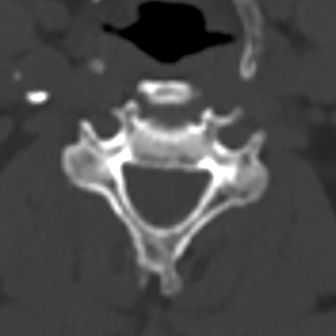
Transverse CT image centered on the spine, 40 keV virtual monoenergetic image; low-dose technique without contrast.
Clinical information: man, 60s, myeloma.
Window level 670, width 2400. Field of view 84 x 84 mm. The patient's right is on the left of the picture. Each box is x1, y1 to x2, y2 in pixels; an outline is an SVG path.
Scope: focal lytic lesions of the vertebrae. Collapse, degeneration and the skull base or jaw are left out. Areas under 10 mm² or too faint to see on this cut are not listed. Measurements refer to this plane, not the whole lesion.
Cervical spine.
Vertebra: x1=61 y1=104 x2=266 y2=293.
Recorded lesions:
No lytic lesion was outlined on this cut.